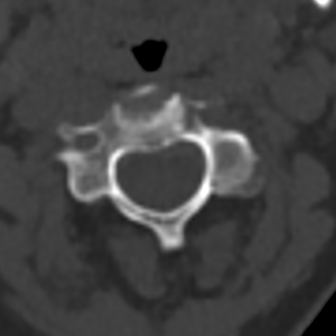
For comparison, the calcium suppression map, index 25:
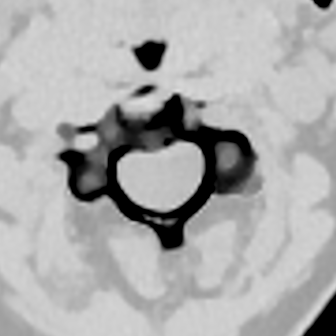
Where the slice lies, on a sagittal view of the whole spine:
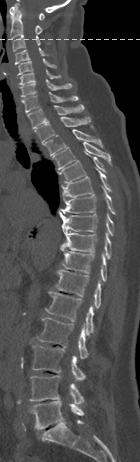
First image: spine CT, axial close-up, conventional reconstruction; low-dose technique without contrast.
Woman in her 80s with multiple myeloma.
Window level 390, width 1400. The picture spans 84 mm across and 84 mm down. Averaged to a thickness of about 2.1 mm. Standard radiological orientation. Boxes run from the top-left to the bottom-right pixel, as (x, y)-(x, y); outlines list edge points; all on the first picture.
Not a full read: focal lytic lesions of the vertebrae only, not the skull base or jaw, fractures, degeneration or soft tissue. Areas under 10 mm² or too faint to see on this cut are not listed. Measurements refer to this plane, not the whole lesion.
The slice cuts parts of C2 and C3.
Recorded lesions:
| Finding | Size | Location |
|---|---|---|
| focal osteolytic lesion | 5 mm | (187, 105)-(197, 126) |